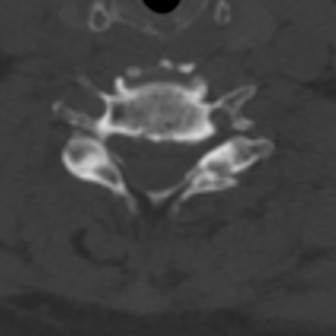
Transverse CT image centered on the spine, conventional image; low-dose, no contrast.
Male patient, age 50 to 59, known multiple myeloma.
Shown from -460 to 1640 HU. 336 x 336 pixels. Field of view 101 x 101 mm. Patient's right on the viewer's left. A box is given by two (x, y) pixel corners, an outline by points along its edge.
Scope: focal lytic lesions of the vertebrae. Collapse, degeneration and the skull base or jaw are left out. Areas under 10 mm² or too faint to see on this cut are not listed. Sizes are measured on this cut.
The slice lies in the cervical spine.
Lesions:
Osteolytic lesion, 5 x 3 mm, at (113, 105)-(124, 119).
Total: one osteolytic lesion.